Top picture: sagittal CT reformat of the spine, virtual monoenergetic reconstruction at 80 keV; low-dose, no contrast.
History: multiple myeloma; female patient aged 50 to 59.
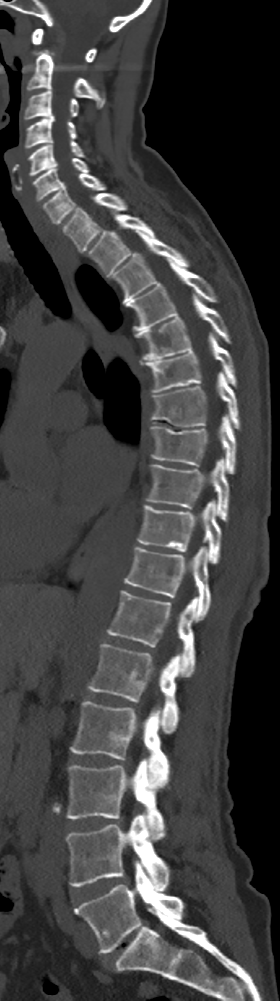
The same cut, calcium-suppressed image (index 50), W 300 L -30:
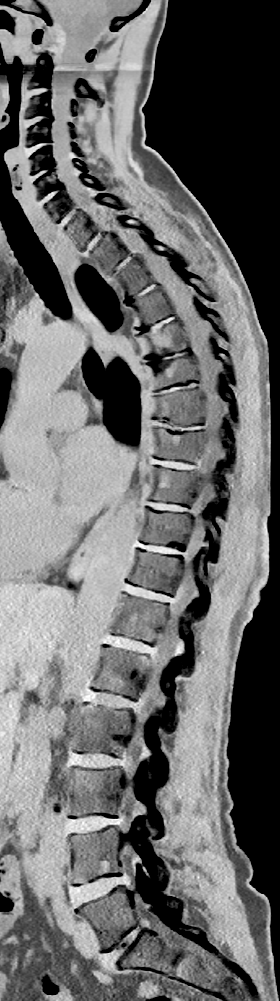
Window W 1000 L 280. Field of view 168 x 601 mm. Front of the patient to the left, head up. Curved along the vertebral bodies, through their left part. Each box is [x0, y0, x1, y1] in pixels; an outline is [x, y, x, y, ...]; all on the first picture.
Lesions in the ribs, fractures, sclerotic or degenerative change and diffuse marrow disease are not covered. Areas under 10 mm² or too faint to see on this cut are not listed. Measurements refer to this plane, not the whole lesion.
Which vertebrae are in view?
Levels shown: C1 to L5.
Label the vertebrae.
C1: [32, 28, 96, 61]
C2: [28, 53, 104, 107]
C3: [25, 90, 78, 119]
C4: [25, 118, 76, 147]
C5: [29, 141, 83, 174]
C6: [33, 158, 88, 200]
C7: [43, 174, 104, 223]
T1: [63, 194, 124, 250]
T2: [89, 215, 154, 276]
T3: [112, 234, 187, 302]
T4: [126, 261, 216, 330]
T5: [137, 296, 230, 358]
T6: [146, 334, 236, 392]
T7: [152, 373, 237, 427]
T8: [152, 417, 236, 472]
T9: [147, 459, 229, 519]
T10: [138, 501, 221, 563]
T11: [124, 548, 210, 619]
T12: [107, 591, 197, 676]
L1: [89, 644, 179, 732]
L2: [71, 702, 169, 785]
L3: [68, 760, 164, 838]
L4: [66, 814, 169, 890]
L5: [74, 862, 182, 952]
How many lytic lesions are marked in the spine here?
Seven focal osteolytic lesions.
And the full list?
1.4 x 0.9 cm focal osteolytic lesion, at [151, 331, 171, 347].
0.8 x 0.6 cm focal osteolytic lesion, at [165, 366, 175, 376].
0.8 x 0.6 cm focal osteolytic lesion, at [170, 435, 179, 446].
0.9 x 0.7 cm focal osteolytic lesion, at [159, 475, 171, 487].
0.6 x 0.5 cm focal osteolytic lesion, at [144, 624, 151, 632].
0.5 x 0.4 cm focal osteolytic lesion, at [90, 720, 96, 726].
0.6 x 0.5 cm focal osteolytic lesion, at [101, 861, 109, 868].